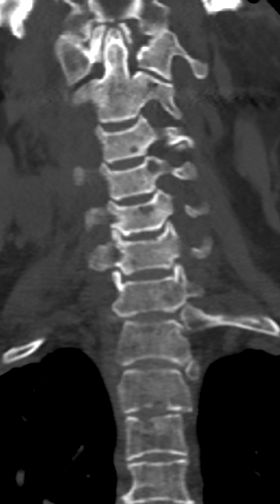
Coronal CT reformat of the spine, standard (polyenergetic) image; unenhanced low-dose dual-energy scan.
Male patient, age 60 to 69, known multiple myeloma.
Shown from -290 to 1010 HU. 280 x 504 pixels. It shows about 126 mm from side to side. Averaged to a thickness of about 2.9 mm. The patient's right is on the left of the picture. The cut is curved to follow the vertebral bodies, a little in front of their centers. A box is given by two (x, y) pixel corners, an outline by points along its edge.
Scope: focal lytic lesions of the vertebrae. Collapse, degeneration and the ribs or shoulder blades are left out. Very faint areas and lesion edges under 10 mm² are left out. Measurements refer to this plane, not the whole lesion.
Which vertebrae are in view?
Levels shown: C1 to T4.
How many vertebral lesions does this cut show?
Eight osteolytic lesions.
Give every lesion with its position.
- Osteolytic lesion, 0.5 x 0.5 cm, at (147, 160)-(157, 171).
- Osteolytic lesion, 0.7 x 0.4 cm, at (138, 206)-(152, 214).
- Osteolytic lesion, 0.8 x 0.5 cm, at (122, 343)-(138, 353).
- Osteolytic lesion, 0.7 x 0.4 cm, at (175, 346)-(188, 356).
- Osteolytic lesion, 0.6 x 0.5 cm, seen as 2 separate areas, of which the first was measured, (134, 395)-(147, 406) and (124, 380)-(133, 389).
- Osteolytic lesion, 2.2 x 0.9 cm, at (132, 430)-(176, 449); about 100 HU inside.
- Osteolytic lesion, 0.5 x 0.4 cm, at (143, 420)-(152, 428).
- Osteolytic lesion, 0.7 x 0.3 cm, at (171, 465)-(178, 478).